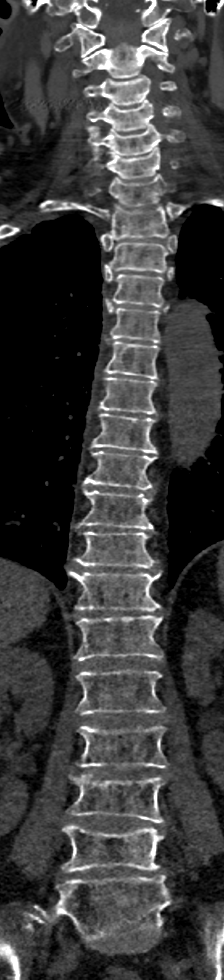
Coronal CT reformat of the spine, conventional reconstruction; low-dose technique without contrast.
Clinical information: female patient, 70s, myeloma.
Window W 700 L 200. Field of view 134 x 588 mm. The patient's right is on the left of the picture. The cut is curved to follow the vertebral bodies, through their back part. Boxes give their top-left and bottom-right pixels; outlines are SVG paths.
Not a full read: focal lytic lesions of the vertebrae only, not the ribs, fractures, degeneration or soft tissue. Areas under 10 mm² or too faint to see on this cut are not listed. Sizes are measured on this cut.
Vertebrae in view: C1 to L5.
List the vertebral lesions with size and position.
8 mm focal osteolytic lesion, at x1=115 y1=221 x2=121 y2=233. 6 mm focal osteolytic lesion, at x1=134 y1=323 x2=143 y2=332. 8 mm focal osteolytic lesion, at x1=123 y1=353 x2=133 y2=364. 6 mm focal osteolytic lesion, at x1=129 y1=432 x2=136 y2=441. Focal osteolytic lesion, 9 mm, at x1=96 y1=498 x2=107 y2=510. Focal osteolytic lesion, 12 mm, at x1=95 y1=586 x2=103 y2=604. 7 mm focal osteolytic lesion, at x1=88 y1=638 x2=93 y2=647. 14 mm focal osteolytic lesion, at x1=139 y1=784 x2=153 y2=806. 13 mm focal osteolytic lesion, at x1=75 y1=833 x2=91 y2=853. 11 mm focal osteolytic lesion, at x1=103 y1=839 x2=121 y2=854. 23 mm focal osteolytic lesion, outline M81 885H86L88 887V902L93 907V914L89 915L85 922H82L75 915V910L80 904L76 901V891Z.
Summary: eleven focal osteolytic lesions. Largest: 23 mm.